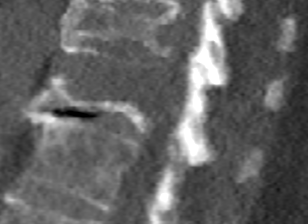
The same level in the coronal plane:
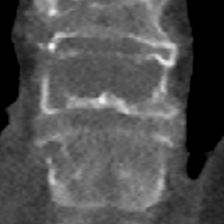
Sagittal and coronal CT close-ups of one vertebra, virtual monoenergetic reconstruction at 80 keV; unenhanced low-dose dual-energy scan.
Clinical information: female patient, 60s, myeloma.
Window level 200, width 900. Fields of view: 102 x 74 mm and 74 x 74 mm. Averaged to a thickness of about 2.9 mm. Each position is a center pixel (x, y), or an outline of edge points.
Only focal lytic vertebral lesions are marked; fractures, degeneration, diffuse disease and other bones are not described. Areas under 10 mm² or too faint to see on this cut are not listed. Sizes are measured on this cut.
Region: thoracic and lumbar spine.
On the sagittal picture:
Focal lytic lesion, 10 mm, at center (93, 20).
Focal lytic lesion, 28 mm, outline (76, 54) (111, 57) (124, 66) (142, 70) (140, 97) (136, 101) (93, 101) (80, 100) (68, 93) (66, 86) (70, 81) (62, 73) (61, 64) (65, 56).
Focal lytic lesion, 19 mm, outline (99, 128) (114, 132) (110, 140) (122, 143) (129, 156) (118, 158) (118, 151) (105, 151) (100, 160) (84, 165) (77, 164) (72, 157) (73, 151) (81, 146) (91, 152) (93, 150) (91, 136).
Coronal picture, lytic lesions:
Focal lytic lesion, 14 mm, outline (127, 9) (133, 11) (136, 18) (136, 32) (127, 30) (124, 25) (119, 26) (113, 23) (104, 26) (96, 22) (100, 16) (109, 16) (121, 21) (125, 18).
Focal lytic lesion, 40 mm, outline (84, 53) (112, 54) (135, 63) (154, 60) (163, 70) (148, 96) (132, 104) (107, 89) (95, 97) (64, 90) (65, 105) (52, 107) (49, 57) (68, 59).
Focal lytic lesion, 15 mm, seen as 2 separate areas, of which the first was measured, center (88, 142) and center (53, 153).
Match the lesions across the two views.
The lesion at center (93, 20) (sagittal) is the one at center (116, 20) (coronal): 9 mm front to back, 14 mm side to side, 8 mm tall.
Sagittal center (102, 77) matches coronal center (106, 80); AP 27 mm, transverse 38 mm, craniocaudal 18 mm.